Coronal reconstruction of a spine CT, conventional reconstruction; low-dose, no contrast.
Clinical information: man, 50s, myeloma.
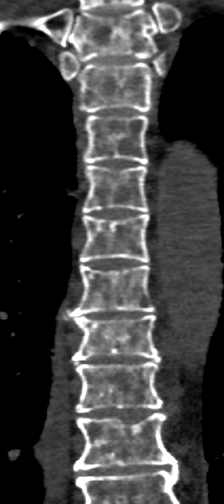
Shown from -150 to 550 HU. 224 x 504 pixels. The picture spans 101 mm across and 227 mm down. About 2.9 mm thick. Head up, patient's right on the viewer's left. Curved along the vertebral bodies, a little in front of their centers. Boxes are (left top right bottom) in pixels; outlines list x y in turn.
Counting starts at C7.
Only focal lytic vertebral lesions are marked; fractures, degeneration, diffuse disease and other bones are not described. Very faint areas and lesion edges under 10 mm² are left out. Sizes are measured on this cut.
Levels shown: C7 to T10.
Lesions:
16 by 9 mm lytic lesion, in 2 parts (size of the first), outline (134 17 138 18 137 20 141 27 135 33 137 38 146 38 146 44 151 47 144 48 138 52 131 48 131 35 134 33 131 19) and (93 25 111 44); mean about 110 HU. Lytic lesion, 16 by 9 mm, in 3 parts (size of the first), (125 70 145 104), (100 72 115 95) and (84 90 92 103); mean about 100 HU. Lytic lesion, 20 by 13 mm, in 2 parts (size of the first), (93 120 123 155) and (118 119 141 156); mean about 100 HU. 13 by 7 mm lytic lesion, in 2 parts (size of the first), (113 187 138 202) and (95 183 109 205); mean about 60 HU. 16 by 12 mm lytic lesion, in 2 parts (size of the first), (115 220 140 252) and (89 235 107 252); mean about 80 HU. 13 by 9 mm lytic lesion, at (87 275 111 298); mean about 90 HU. Lytic lesion, 5 by 4 mm, at (139 297 149 306). 6 by 4 mm lytic lesion, at (129 332 138 345). Lytic lesion, 30 by 14 mm, outline (123 371 134 377 127 380 131 388 136 388 138 386 138 374 140 374 145 381 147 386 143 391 145 398 142 403 131 403 133 403 135 399 133 394 125 394 104 378 96 378 91 383 85 376 85 373 91 373 95 378 102 378 106 375 113 375); mean about 60 HU. Lytic lesion, 17 by 8 mm, in 3 parts (size of the first), outline (149 421 155 422 151 433 155 439 155 443 152 446 159 451 156 453 151 451 147 455 142 456 142 449 146 446 146 442 140 436 140 433), outline (111 441 114 444 119 442 125 444 130 454 125 459 122 459 116 455 118 449 113 448 110 452 97 452 91 459 96 449) and (87 424 100 440); mean about 70 HU. Lytic lesion, partly shown, in 2 parts, (89 481 137 503) and (148 484 168 503); mean about 60 HU.
Total: eleven lytic lesions.